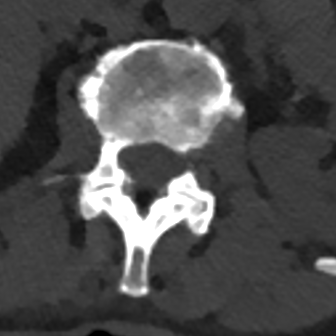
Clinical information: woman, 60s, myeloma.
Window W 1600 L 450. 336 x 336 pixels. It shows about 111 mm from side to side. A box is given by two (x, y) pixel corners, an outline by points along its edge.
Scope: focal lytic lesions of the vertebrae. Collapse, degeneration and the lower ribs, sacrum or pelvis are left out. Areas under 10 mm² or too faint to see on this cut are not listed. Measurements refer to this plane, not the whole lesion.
Transverse CT image centered on the spine, 40 keV virtual monoenergetic image; non-contrast, dual-layer spectral CT.
Region: lumbar spine.
The vertebra's cross-section is at (78, 40)-(244, 235).
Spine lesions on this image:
No focal lytic lesion is marked on this image.